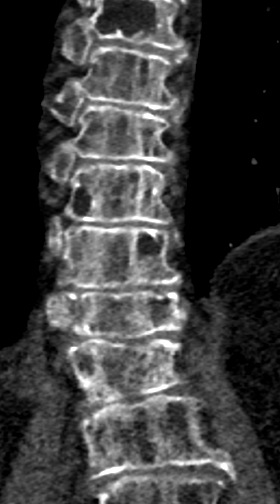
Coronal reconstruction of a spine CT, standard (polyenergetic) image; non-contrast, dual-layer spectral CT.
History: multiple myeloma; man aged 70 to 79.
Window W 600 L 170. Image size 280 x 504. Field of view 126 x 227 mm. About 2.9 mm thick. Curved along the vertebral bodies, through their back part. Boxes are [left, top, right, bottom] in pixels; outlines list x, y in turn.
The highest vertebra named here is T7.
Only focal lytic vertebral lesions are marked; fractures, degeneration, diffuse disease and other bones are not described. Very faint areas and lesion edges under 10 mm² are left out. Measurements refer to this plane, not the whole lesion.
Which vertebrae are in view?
The image shows T7 to L3.
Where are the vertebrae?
T7: [90, 0, 178, 48]; T8: [82, 47, 172, 108]; T9: [73, 106, 167, 161]; T10: [65, 164, 172, 223]; T11: [58, 227, 180, 287]; T12: [60, 292, 183, 336]; L1: [66, 339, 180, 402]; L2: [82, 396, 230, 477]; L3: [98, 477, 222, 503]
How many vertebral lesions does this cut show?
14 focal lytic lesions.
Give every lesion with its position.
- Partly shown focal lytic lesion, outline [105, 0, 148, 0, 157, 11, 157, 22, 150, 30, 138, 30, 130, 36, 126, 36, 119, 28, 110, 32, 100, 32, 97, 28, 97, 19, 103, 12]; attenuation near -40 HU.
- 0.8 x 0.5 cm focal lytic lesion, at [93, 66, 109, 76].
- 1.1 x 0.4 cm focal lytic lesion, at [140, 60, 148, 84].
- 0.7 x 0.4 cm focal lytic lesion, in 2 parts (size of the first), [86, 123, 100, 134] and [78, 138, 87, 148].
- 0.5 x 0.3 cm focal lytic lesion, at [119, 118, 126, 128].
- 0.5 x 0.3 cm focal lytic lesion, at [142, 129, 152, 135].
- 1.3 x 0.8 cm focal lytic lesion, at [73, 188, 90, 216]; attenuation near -50 HU.
- 0.8 x 0.4 cm focal lytic lesion, at [121, 173, 138, 183].
- 1.3 x 1.1 cm focal lytic lesion, at [136, 233, 163, 256]; attenuation near -30 HU.
- 1.2 x 0.9 cm focal lytic lesion, at [148, 299, 168, 321]; attenuation near 20 HU.
- 0.6 x 0.3 cm focal lytic lesion, at [97, 444, 105, 454].
- 1.2 x 0.7 cm focal lytic lesion, at [138, 439, 154, 462]; attenuation near -20 HU.
- 2.3 x 1.2 cm focal lytic lesion, outline [171, 402, 181, 404, 185, 409, 185, 419, 187, 421, 185, 432, 189, 440, 189, 449, 187, 450, 180, 437, 174, 434, 167, 435, 162, 430, 162, 426, 166, 424, 168, 419, 166, 410]; attenuation near -10 HU.
- Partly shown focal lytic lesion, at [177, 486, 202, 503]; attenuation near -40 HU.